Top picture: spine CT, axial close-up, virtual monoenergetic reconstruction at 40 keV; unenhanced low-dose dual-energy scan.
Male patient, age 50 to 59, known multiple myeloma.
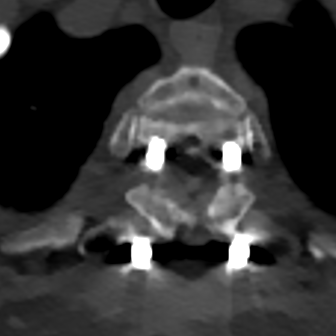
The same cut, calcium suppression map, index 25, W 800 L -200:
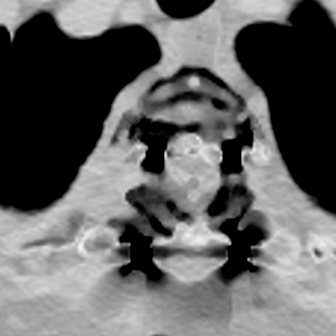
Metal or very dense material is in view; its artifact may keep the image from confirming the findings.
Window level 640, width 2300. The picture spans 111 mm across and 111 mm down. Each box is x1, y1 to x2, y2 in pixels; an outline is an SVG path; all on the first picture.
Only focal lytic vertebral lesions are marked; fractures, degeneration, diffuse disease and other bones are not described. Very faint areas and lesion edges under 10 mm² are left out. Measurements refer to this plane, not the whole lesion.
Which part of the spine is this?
The slice lies in the thoracic spine.
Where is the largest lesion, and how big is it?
Focal lytic lesion, 8 mm, at x1=153 y1=83 x2=175 y2=100.